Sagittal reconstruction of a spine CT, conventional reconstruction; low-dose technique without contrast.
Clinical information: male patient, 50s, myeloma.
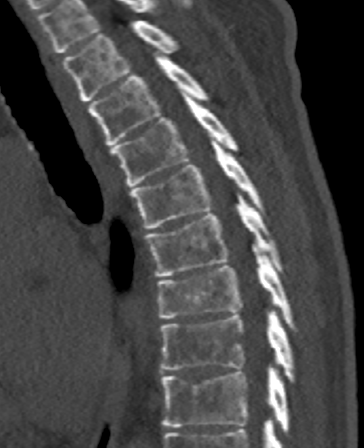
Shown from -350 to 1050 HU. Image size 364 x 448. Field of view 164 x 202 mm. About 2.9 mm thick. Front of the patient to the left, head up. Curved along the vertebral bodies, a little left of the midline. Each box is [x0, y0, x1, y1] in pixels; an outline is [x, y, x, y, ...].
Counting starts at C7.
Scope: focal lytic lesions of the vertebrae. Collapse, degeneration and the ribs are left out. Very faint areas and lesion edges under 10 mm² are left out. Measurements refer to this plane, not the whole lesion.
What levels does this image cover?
Levels shown: C7 to T10.
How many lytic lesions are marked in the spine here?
13 osteolytic lesions.
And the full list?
Osteolytic lesion, 9 x 4 mm, at [45, 16, 59, 34].
Osteolytic lesion, 8 x 4 mm, at [70, 24, 86, 32].
Osteolytic lesion, 7 x 6 mm, seen as 2 separate areas, of which the first was measured, [70, 57, 84, 72] and [83, 80, 92, 90].
Osteolytic lesion, 19 x 12 mm, outline [128, 107, 135, 107, 136, 110, 143, 115, 134, 120, 126, 129, 120, 130, 115, 136, 112, 136, 102, 114, 113, 115, 115, 113, 121, 113].
Osteolytic lesion, 18 x 9 mm, outline [159, 148, 164, 149, 164, 160, 158, 160, 155, 166, 145, 172, 132, 172, 130, 170, 127, 163, 128, 158, 138, 157, 140, 153, 153, 154, 155, 152, 154, 149].
Osteolytic lesion, 21 x 13 mm, outline [165, 183, 169, 183, 169, 186, 174, 191, 191, 193, 171, 194, 171, 204, 173, 205, 166, 207, 168, 214, 159, 218, 153, 218, 148, 209, 152, 203, 145, 197, 148, 193, 151, 193, 156, 189, 161, 189].
Osteolytic lesion, 10 x 5 mm, at [162, 249, 176, 268].
Osteolytic lesion, 16 x 9 mm, outline [210, 240, 213, 240, 219, 245, 219, 253, 217, 256, 214, 256, 207, 261, 202, 261, 198, 255, 186, 253, 184, 250, 185, 248, 198, 248, 202, 251, 207, 251].
Osteolytic lesion, 9 x 7 mm, at [212, 279, 226, 297].
Osteolytic lesion, 22 x 18 mm, outline [181, 324, 186, 325, 185, 329, 187, 333, 194, 334, 198, 347, 210, 343, 203, 342, 203, 336, 211, 337, 215, 346, 211, 349, 207, 358, 199, 358, 198, 355, 193, 352, 190, 355, 190, 360, 177, 359, 173, 364, 170, 362, 170, 344, 176, 344, 178, 342, 176, 334].
Osteolytic lesion, 18 x 8 mm, outline [230, 325, 232, 326, 232, 331, 234, 333, 240, 333, 240, 343, 234, 340, 228, 351, 228, 359, 226, 361, 216, 361, 226, 343, 223, 337, 229, 335, 226, 330].
Osteolytic lesion, 15 x 11 mm, seen as 2 separate areas, of which the first was measured, outline [217, 384, 221, 386, 221, 392, 218, 396, 221, 403, 221, 410, 205, 413, 199, 405, 197, 395, 200, 390, 210, 391] and outline [185, 388, 189, 388, 192, 394, 190, 406, 186, 411, 189, 416, 186, 420, 183, 420, 178, 414, 170, 415, 169, 412, 172, 406, 172, 399].
Osteolytic lesion, partly visible, seen as 2 separate areas, [170, 437, 193, 447] and [206, 438, 233, 447].